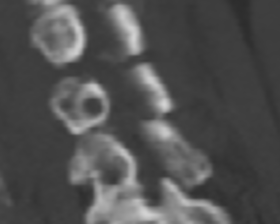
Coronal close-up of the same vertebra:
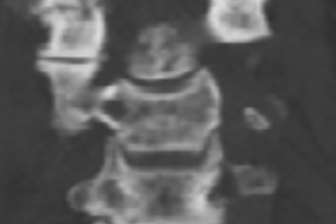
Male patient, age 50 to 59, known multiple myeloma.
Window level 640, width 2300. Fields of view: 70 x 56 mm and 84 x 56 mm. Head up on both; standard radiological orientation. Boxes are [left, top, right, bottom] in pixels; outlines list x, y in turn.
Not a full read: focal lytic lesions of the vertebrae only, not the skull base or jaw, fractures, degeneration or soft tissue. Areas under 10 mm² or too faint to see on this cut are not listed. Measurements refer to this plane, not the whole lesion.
Sagittal and coronal CT close-ups of one vertebra, conventional image; non-contrast, dual-layer spectral CT.
Cervical spine.
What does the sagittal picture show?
Osteolytic lesion, 5 x 4 mm, at [83, 98, 101, 114].
Osteolytic lesion, 6 x 5 mm, at [102, 163, 120, 184].
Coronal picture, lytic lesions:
Osteolytic lesion, 6 x 4 mm, at [105, 100, 126, 116].
Osteolytic lesion, 7 x 5 mm, at [155, 194, 179, 214].
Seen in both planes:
Sagittal [83, 98, 101, 114] matches coronal [105, 100, 126, 116]; AP 5 mm, transverse 5 mm, craniocaudal 4 mm.